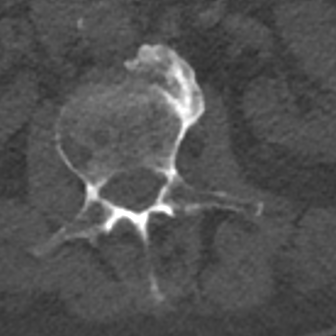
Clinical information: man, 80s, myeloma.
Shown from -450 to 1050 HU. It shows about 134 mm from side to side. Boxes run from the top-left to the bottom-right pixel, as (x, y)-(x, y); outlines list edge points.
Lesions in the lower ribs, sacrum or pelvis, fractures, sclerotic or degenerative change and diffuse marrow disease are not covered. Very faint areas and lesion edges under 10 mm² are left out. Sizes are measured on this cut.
Axial CT of the spine, zoomed in, conventional image; low-dose, no contrast.
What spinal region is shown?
Lumbar spine.
Vertebra: (37, 50)-(260, 251).
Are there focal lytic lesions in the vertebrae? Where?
Lytic lesion, 1.4 x 1.0 cm, at (60, 135)-(91, 166).